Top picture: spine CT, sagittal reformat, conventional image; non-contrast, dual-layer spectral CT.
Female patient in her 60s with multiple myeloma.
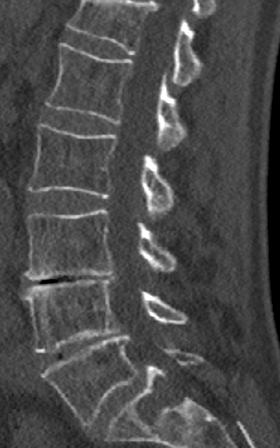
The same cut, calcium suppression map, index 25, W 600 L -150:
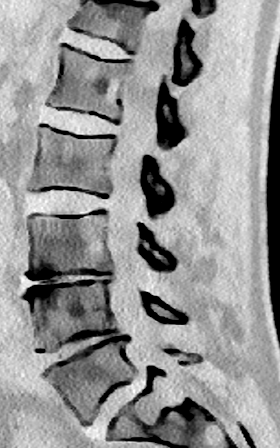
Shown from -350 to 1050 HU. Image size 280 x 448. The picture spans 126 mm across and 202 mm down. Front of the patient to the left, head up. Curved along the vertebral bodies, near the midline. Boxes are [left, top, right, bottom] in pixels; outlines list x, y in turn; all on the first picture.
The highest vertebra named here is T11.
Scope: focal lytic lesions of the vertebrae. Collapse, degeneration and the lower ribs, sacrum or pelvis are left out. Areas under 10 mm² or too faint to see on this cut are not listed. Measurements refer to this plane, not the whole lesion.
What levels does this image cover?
Levels shown: T11 to L5.
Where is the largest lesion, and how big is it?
Osteolytic lesion, 17 by 10 mm, outline [91, 222, 94, 223, 96, 229, 103, 230, 100, 236, 102, 245, 98, 251, 97, 258, 94, 258, 89, 254, 89, 242, 81, 234, 82, 227, 84, 225, 89, 227].
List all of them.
- Osteolytic lesion, 7 by 3 mm, at [41, 135, 47, 149].
- Osteolytic lesion, 17 by 10 mm, outline [91, 222, 94, 223, 96, 229, 103, 230, 100, 236, 102, 245, 98, 251, 97, 258, 94, 258, 89, 254, 89, 242, 81, 234, 82, 227, 84, 225, 89, 227].
- Osteolytic lesion, 7 by 4 mm, at [96, 354, 111, 363].